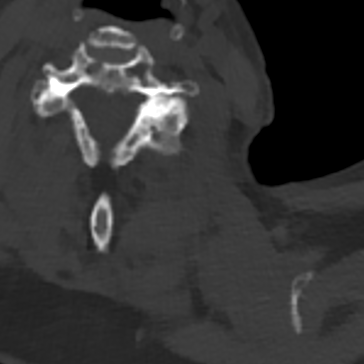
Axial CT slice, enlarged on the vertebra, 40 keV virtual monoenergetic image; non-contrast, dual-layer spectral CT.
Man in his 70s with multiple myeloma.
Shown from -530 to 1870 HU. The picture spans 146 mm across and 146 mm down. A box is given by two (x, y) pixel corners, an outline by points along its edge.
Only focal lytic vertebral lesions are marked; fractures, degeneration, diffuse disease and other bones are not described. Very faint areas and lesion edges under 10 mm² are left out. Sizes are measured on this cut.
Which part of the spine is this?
Cervical spine.
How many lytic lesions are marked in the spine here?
One focal lytic lesion.
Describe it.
8 by 6 mm focal lytic lesion, at (127, 63)-(147, 78).